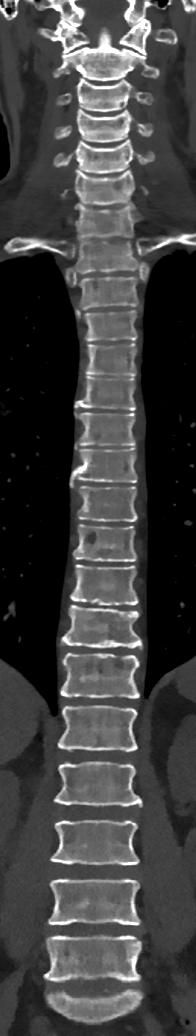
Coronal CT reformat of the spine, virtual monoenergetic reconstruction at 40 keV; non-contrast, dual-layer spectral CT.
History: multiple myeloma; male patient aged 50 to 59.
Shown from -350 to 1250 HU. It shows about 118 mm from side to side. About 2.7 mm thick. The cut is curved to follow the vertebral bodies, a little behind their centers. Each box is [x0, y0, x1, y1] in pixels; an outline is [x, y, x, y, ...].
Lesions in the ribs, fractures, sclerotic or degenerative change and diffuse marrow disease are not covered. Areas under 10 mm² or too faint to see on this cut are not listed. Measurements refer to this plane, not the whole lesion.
Vertebrae in view: C1 to L5.
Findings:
Focal osteolytic lesion, 0.7 x 0.2 cm, at [78, 178, 81, 189]. 0.6 x 0.5 cm focal osteolytic lesion, at [113, 182, 121, 190]. 0.5 x 0.2 cm focal osteolytic lesion, at [93, 281, 96, 288]. Focal osteolytic lesion, 0.5 x 0.3 cm, at [123, 463, 128, 470]. Focal osteolytic lesion, 0.8 x 0.6 cm, at [86, 532, 95, 542]. Focal osteolytic lesion, 0.5 x 0.3 cm, at [97, 666, 102, 673]. Focal osteolytic lesion, 0.8 x 0.5 cm, at [113, 659, 123, 667]. Focal osteolytic lesion, 0.6 x 0.4 cm, at [67, 777, 74, 786].
Total: eight focal osteolytic lesions.